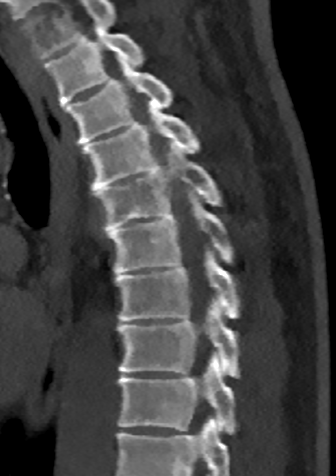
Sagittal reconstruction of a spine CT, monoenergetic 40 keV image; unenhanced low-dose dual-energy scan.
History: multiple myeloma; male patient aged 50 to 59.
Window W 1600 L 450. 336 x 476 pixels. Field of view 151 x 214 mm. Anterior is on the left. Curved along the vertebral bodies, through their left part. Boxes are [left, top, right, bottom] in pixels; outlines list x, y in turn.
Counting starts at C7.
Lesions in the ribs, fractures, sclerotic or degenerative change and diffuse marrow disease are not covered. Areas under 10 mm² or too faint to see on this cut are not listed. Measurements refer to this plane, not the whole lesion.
Vertebrae in view: C7 to T10.
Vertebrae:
C7: [0, 0, 47, 18]
T1: [25, 0, 114, 58]
T2: [45, 24, 144, 105]
T3: [65, 59, 172, 142]
T4: [82, 103, 199, 188]
T5: [95, 145, 222, 228]
T6: [108, 196, 233, 272]
T7: [117, 253, 237, 320]
T8: [119, 302, 237, 377]
T9: [119, 354, 235, 433]
T10: [115, 419, 228, 475]
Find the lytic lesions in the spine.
| Finding | Size | Location |
|---|---|---|
| lytic lesion | 21 x 10 mm | outline [46, 3, 53, 3, 61, 7, 61, 17, 58, 17, 57, 10, 51, 11, 53, 28, 46, 34, 44, 39, 50, 41, 50, 48, 41, 46, 34, 36, 36, 25, 43, 23] |